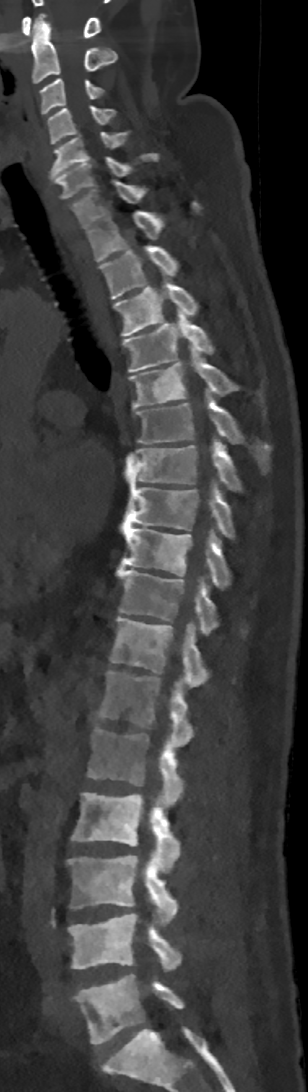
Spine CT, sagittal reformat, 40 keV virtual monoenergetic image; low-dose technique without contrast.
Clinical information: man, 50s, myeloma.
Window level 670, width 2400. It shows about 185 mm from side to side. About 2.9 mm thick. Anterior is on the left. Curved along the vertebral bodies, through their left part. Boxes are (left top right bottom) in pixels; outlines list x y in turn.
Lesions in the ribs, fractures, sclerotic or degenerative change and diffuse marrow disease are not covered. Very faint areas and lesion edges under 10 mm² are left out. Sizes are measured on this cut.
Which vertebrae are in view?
Levels shown: C1 to L5.
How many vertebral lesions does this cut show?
Six lytic lesions.
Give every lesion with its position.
- 9 by 5 mm lytic lesion, at (98 221 110 230).
- 8 by 5 mm lytic lesion, at (145 536 154 547).
- 4 by 3 mm lytic lesion, at (150 641 156 646).
- 9 by 5 mm lytic lesion, at (120 709 131 718).
- 21 by 8 mm lytic lesion, at (84 806 101 837).
- 17 by 6 mm lytic lesion, at (84 1002 100 1025).